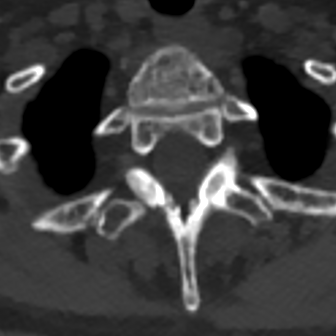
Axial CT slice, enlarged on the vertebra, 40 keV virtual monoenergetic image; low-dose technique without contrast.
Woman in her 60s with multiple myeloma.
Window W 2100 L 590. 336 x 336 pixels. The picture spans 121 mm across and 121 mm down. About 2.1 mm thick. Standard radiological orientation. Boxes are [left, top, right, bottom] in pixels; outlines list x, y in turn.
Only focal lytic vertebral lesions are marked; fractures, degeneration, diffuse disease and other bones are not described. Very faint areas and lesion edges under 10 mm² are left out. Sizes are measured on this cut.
Region: thoracic spine.
Findings:
5 mm osteolytic lesion, at [174, 79, 188, 86].